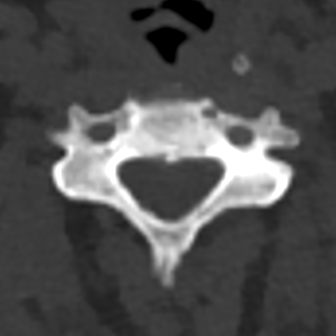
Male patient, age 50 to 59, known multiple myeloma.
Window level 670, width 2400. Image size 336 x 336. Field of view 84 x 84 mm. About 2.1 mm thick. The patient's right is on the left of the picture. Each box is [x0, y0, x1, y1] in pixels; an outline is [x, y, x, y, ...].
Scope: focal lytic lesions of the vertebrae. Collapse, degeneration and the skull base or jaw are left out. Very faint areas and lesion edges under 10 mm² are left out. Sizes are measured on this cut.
Spine CT, axial close-up, 40 keV virtual monoenergetic image; unenhanced low-dose dual-energy scan.
Region: cervical spine.
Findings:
No lytic lesion is recorded on this cut.